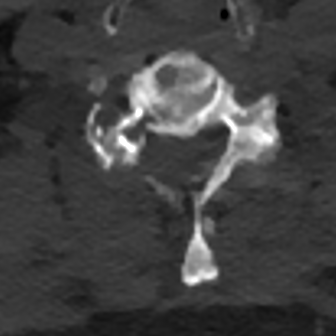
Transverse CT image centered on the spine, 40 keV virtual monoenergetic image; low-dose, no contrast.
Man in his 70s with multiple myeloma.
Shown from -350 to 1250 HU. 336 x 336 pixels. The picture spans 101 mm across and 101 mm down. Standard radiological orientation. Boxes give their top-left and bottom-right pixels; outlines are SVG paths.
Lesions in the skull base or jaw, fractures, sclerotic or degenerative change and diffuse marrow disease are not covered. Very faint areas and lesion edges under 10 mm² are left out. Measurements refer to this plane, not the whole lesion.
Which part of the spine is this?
Region: cervical spine.
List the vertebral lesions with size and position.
- Focal osteolytic lesion, 0.7 x 0.6 cm, at x1=156 y1=65 x2=177 y2=86.